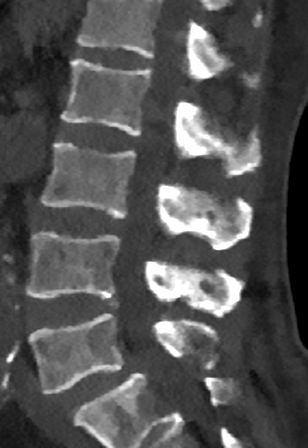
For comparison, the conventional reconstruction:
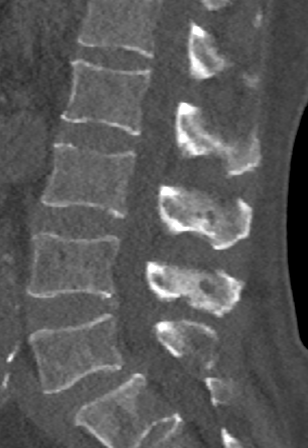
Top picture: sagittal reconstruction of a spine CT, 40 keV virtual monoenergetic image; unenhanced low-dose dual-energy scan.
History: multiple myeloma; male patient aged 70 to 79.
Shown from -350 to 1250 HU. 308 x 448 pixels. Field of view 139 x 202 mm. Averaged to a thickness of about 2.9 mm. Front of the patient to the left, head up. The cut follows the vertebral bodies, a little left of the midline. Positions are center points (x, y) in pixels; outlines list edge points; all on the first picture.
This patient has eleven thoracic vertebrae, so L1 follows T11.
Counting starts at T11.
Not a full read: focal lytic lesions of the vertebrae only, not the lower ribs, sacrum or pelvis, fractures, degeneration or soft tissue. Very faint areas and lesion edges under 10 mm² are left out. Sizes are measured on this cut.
The image shows T11 to L5.
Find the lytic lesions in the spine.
Lytic lesion, 6 x 3 mm, at center (207, 288). Lytic lesion, 9 x 4 mm, at center (43, 349).
In all, two lytic lesions on this image. Largest: 9 x 4 mm.